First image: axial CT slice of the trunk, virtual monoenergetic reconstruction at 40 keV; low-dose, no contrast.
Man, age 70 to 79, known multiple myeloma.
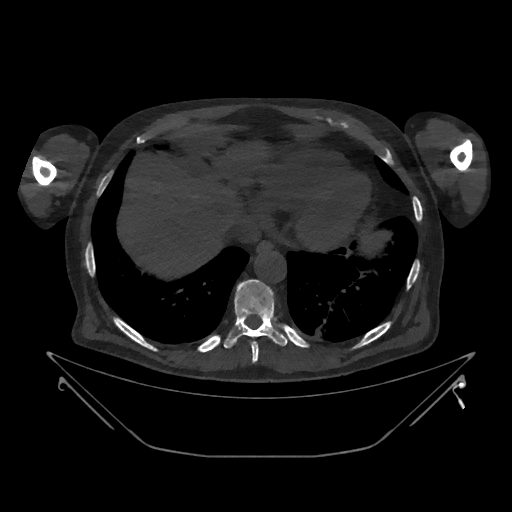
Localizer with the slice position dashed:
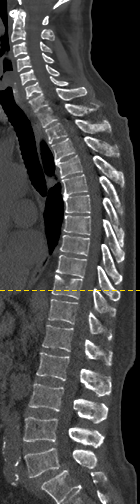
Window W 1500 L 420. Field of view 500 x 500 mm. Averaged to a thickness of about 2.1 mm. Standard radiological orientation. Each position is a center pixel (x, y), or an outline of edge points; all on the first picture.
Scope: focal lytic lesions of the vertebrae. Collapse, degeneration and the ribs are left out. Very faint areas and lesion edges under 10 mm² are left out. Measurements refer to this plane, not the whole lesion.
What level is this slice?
Levels in the slice: T9 and T10.
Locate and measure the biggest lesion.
No lytic lesion was outlined on this cut.